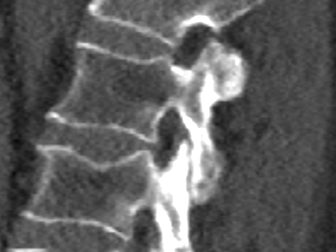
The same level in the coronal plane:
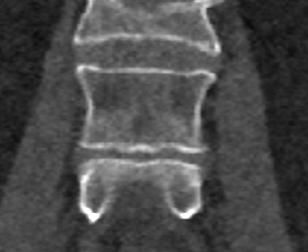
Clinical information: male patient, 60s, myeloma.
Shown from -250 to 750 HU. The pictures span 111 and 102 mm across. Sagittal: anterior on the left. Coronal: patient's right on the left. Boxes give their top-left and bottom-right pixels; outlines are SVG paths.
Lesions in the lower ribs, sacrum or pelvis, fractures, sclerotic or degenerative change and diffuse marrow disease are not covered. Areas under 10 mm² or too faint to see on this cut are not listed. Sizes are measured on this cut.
Spine CT, one level in sagittal and coronal reformats, conventional image; low-dose, no contrast.
Lumbar spine.
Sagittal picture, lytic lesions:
Osteolytic lesion, 19 by 12 mm, at x1=109 y1=70 x2=167 y2=107.
Osteolytic lesion, 11 by 9 mm, outline M99 174H107L113 181L120 183L117 187L107 191L104 204L93 203L102 191L95 189L89 183L90 178Z.
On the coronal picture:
Osteolytic lesion, 11 by 8 mm, at x1=95 y1=86 x2=123 y2=114.
Osteolytic lesion, 8 by 6 mm, at x1=173 y1=91 x2=193 y2=109.
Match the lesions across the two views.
The lesion at x1=109 y1=70 x2=167 y2=107 (sagittal) is the one at x1=95 y1=86 x2=123 y2=114 (coronal): 19 mm front to back, 9 mm side to side, 12 mm tall.